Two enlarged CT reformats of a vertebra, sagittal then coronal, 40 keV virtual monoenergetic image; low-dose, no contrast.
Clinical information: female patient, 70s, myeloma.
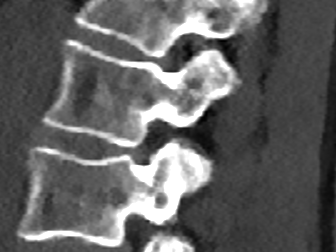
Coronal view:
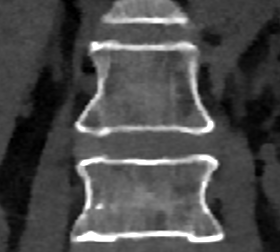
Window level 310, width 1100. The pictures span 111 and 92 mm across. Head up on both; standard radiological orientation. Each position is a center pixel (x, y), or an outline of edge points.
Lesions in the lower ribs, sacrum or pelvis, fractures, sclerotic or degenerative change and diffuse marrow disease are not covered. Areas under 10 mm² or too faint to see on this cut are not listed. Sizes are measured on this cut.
Region: thoracic and lumbar spine.
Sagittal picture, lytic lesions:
Focal osteolytic lesion, 17 x 8 mm, at center (84, 91).
Focal osteolytic lesion, 7 x 4 mm, at center (47, 203).
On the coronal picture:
- Focal osteolytic lesion, 5 x 4 mm, at center (92, 120).
- Focal osteolytic lesion, 16 x 6 mm, at center (183, 93).
- Focal osteolytic lesion, 5 x 3 mm, at center (160, 219).
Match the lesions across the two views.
Sagittal center (84, 91) matches coronal center (183, 93); AP 8 mm, transverse 7 mm, craniocaudal 17 mm.